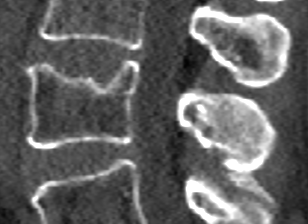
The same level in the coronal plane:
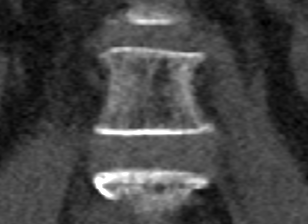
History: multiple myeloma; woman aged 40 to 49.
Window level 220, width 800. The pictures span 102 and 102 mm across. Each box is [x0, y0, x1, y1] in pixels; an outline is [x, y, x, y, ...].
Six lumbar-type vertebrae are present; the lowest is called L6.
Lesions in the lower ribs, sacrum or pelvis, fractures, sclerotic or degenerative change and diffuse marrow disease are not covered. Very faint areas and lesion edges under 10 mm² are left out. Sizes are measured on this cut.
Two enlarged CT reformats of a vertebra, sagittal then coronal, conventional image; unenhanced low-dose dual-energy scan.
Region: lumbar spine.
Centered on L4. Also in view: L3 and L5.
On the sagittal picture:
- Focal osteolytic lesion, partly visible, at [122, 0, 141, 11].
- Focal osteolytic lesion, 10 x 5 mm, outline [241, 39, 246, 39, 256, 53, 255, 67, 243, 63, 242, 56, 237, 50].
- Focal osteolytic lesion, 14 x 7 mm, outline [39, 73, 45, 79, 53, 79, 57, 85, 54, 89, 52, 110, 46, 114, 38, 113, 38, 105, 35, 102].
- Focal osteolytic lesion, 5 x 4 mm, at [66, 191, 77, 206].
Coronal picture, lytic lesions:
Focal osteolytic lesion, 15 x 6 mm, outline [162, 58, 166, 59, 166, 66, 169, 70, 169, 81, 163, 85, 163, 94, 167, 99, 165, 104, 150, 100, 153, 94, 152, 76, 158, 67, 158, 61].
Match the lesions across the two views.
Sagittal [35, 73, 57, 114] matches coronal [150, 58, 169, 104]; AP 7 mm, transverse 6 mm, craniocaudal 15 mm.